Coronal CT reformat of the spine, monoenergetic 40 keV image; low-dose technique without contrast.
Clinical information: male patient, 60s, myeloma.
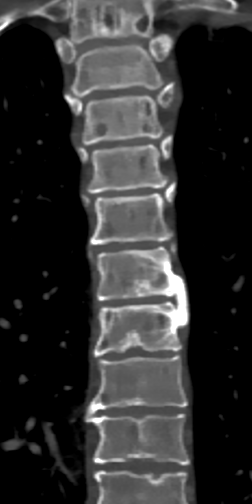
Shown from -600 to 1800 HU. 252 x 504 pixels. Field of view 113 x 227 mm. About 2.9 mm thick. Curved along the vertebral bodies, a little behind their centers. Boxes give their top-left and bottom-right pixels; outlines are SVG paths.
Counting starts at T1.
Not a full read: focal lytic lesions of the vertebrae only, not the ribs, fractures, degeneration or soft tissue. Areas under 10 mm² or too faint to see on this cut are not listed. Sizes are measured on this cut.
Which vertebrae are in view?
The image shows T1 to T10.
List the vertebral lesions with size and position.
Lytic lesion, 6 x 3 mm, at x1=104 y1=15 x2=111 y2=26.
Lytic lesion, 7 x 5 mm, at x1=136 y1=16 x2=148 y2=30.
Lytic lesion, 6 x 5 mm, at x1=94 y1=124 x2=106 y2=135.
Lytic lesion, 5 x 3 mm, at x1=106 y1=225 x2=112 y2=235.
Lytic lesion, 4 x 3 mm, at x1=101 y1=339 x2=107 y2=347.